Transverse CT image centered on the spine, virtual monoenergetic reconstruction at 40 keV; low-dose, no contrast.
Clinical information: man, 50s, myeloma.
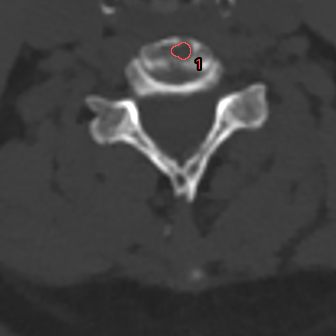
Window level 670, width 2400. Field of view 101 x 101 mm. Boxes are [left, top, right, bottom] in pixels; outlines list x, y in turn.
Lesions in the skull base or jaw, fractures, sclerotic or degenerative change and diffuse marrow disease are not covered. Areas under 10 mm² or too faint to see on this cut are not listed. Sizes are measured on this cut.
Cervical spine.
The vertebra's cross-section is at [86, 59, 267, 198].
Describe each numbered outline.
1. Focal osteolytic lesion, 5 x 4 mm, at [172, 43, 189, 58].